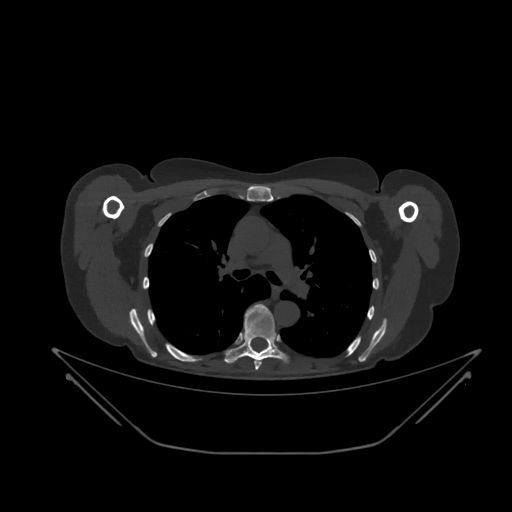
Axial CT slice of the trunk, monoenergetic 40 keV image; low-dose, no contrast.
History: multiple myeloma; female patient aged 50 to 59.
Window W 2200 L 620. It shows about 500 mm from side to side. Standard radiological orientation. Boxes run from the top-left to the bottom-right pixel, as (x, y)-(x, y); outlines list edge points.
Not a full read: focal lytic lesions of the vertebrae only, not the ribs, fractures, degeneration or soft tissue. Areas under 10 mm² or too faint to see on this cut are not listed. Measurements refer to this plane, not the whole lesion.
Region: thoracic spine.
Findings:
No lytic lesion was outlined on this cut.